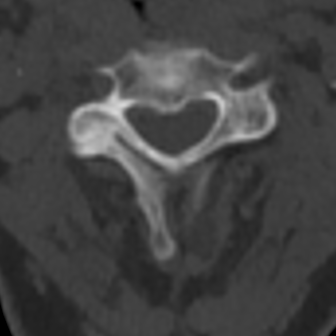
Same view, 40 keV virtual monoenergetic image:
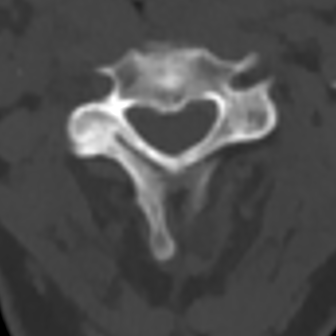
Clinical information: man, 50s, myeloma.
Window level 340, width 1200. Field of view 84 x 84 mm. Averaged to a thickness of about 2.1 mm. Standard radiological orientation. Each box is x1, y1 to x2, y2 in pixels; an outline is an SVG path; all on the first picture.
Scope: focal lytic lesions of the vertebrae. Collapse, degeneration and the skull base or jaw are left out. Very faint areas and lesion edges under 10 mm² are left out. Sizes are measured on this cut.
First image: axial CT of the spine, zoomed in, monoenergetic 80 keV image; low-dose, no contrast.
The slice lies in the cervical spine.
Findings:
No lytic lesion was outlined on this cut.